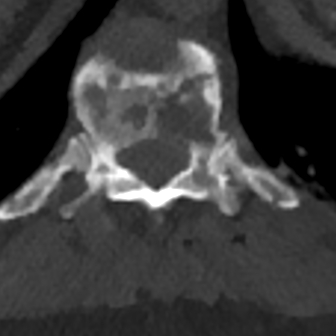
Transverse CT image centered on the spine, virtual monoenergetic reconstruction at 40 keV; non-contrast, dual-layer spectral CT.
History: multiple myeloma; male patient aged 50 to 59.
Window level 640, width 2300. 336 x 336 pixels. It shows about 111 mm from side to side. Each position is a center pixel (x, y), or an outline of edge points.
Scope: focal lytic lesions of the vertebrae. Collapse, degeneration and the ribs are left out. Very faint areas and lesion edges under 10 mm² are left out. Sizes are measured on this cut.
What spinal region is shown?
The slice lies in the thoracic spine.
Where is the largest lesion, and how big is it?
20 x 16 mm osteolytic lesion, at center (184, 116).
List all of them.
- 11 x 6 mm osteolytic lesion, at center (95, 102).
- 9 x 8 mm osteolytic lesion, at center (134, 116).
- 20 x 16 mm osteolytic lesion, at center (184, 116).